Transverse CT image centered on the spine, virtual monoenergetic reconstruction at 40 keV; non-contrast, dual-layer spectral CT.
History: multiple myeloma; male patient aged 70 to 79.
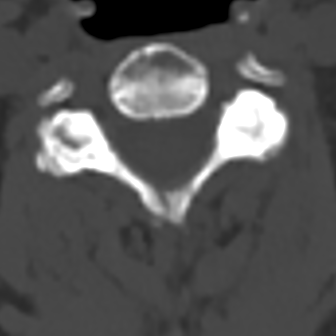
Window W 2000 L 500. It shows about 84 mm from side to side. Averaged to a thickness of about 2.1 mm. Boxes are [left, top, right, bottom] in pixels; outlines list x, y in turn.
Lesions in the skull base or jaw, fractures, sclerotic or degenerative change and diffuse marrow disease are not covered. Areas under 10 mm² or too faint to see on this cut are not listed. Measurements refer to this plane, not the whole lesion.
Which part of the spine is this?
The slice lies in the cervical spine.
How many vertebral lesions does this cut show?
One lytic lesion.
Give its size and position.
Lytic lesion, 1.0 x 0.4 cm, at [151, 51, 188, 70].